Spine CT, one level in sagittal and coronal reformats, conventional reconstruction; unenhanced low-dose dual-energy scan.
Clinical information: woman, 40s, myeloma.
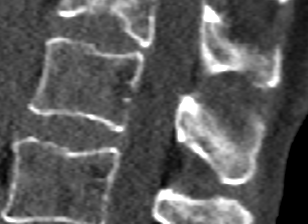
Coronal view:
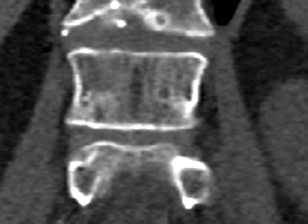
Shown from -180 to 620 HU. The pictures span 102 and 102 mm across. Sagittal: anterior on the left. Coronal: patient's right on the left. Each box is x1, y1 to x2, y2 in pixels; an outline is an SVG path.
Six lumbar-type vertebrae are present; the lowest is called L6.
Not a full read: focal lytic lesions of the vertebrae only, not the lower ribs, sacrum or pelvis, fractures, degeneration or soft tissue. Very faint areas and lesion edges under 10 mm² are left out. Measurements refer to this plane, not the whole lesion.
Region: lumbar spine.
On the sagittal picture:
5 mm lytic lesion, at x1=45 y1=87 x2=56 y2=102.
17 mm lytic lesion, outline M130 60L136 61V67L126 83L133 92L129 97L122 99L127 105L117 108L107 98L110 95V82L116 80L117 71Z; attenuation near 0 HU.
6 mm lytic lesion, at x1=8 y1=206 x2=24 y2=215.
7 mm lytic lesion, at x1=56 y1=195 x2=71 y2=214.
6 mm lytic lesion, in 2 parts (size of the first), x1=87 y1=166 x2=106 y2=177 and x1=85 y1=182 x2=104 y2=193.
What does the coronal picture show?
- 12 mm lytic lesion, outline M133 69L140 72L138 80L141 83L140 103L136 106L128 103L132 94L129 85L132 82Z.
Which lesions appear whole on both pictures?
Sagittal x1=107 y1=60 x2=136 y2=108 matches coronal x1=128 y1=69 x2=141 y2=106; AP 10 mm, transverse 4 mm, craniocaudal 16 mm.